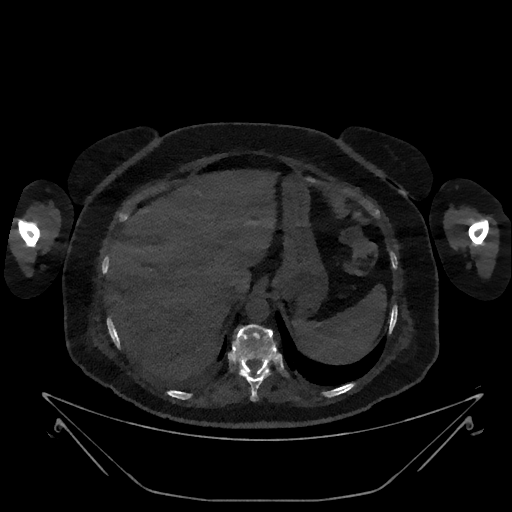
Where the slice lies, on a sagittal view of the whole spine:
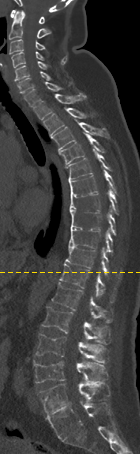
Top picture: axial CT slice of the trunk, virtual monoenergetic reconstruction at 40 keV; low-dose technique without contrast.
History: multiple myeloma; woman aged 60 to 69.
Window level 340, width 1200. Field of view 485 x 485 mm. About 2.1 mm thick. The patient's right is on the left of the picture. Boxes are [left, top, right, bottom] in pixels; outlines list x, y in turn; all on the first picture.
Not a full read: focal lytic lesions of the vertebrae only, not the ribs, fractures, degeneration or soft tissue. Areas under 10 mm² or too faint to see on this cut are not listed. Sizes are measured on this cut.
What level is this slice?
The slice cuts parts of T10 and T11.
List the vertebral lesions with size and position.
No lytic lesion is recorded on this cut.